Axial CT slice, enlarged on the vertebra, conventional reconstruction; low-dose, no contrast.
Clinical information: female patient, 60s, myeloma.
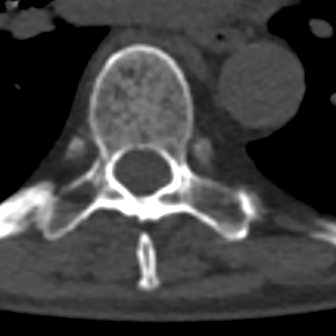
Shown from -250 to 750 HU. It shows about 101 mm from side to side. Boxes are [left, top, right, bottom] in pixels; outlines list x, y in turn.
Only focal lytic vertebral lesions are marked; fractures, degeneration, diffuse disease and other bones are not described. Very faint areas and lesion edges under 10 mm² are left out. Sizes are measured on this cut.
Thoracic spine.
Levels in the slice: T7 and T8.
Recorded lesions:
| Label | Size on this cut | Position |
|---|---|---|
| focal lytic lesion | 0.5 x 0.3 cm | [115, 85, 126, 99] |